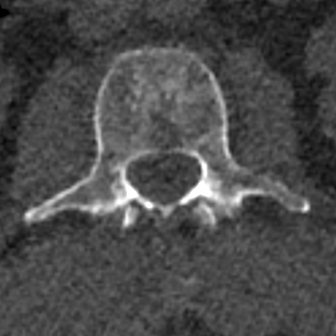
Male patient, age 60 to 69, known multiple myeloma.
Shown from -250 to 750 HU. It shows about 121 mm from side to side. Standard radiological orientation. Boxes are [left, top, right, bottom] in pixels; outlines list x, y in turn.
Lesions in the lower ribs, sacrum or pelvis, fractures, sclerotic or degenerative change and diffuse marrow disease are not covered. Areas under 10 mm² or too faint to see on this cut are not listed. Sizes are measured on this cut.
Axial CT slice, enlarged on the vertebra, conventional image; non-contrast, dual-layer spectral CT.
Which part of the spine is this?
The slice lies in the lumbar spine.
The slice cuts parts of L2 and L3.
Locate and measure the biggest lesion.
Focal osteolytic lesion, 18 mm, at [150, 99, 181, 150]; attenuation near 40 HU.
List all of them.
- Focal osteolytic lesion, 18 mm, at [150, 99, 181, 150]; attenuation near 40 HU.
- Focal osteolytic lesion, 10 mm, at [188, 61, 208, 87]; attenuation near 70 HU.